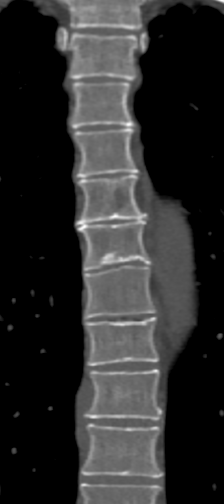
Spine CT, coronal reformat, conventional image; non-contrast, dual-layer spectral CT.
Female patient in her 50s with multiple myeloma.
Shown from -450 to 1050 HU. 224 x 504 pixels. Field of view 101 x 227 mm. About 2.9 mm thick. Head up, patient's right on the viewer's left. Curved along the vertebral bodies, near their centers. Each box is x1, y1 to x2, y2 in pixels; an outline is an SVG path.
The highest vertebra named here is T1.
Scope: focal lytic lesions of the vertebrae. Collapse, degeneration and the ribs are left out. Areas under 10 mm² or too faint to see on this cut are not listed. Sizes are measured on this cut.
Vertebrae in view: T1 to T11.
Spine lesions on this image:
- Focal lytic lesion, 9 x 6 mm, at x1=114 y1=189 x2=126 y2=208.
- Focal lytic lesion, 6 x 3 mm, at x1=125 y1=229 x2=132 y2=240.
- Focal lytic lesion, 6 x 2 mm, at x1=132 y1=327 x2=137 y2=339.